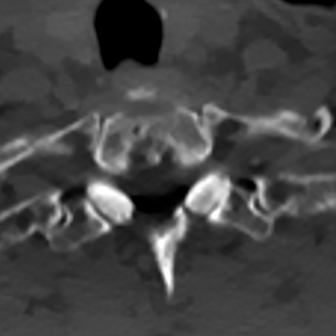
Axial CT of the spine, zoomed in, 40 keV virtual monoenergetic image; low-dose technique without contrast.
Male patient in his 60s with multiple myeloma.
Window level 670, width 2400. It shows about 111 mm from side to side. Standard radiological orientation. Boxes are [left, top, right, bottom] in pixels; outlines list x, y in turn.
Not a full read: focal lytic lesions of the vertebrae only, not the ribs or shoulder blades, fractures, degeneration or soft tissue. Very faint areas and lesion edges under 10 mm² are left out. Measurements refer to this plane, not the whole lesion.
The slice lies in the thoracic spine.
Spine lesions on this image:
- Focal osteolytic lesion, 10 by 5 mm, at [129, 137, 152, 159].